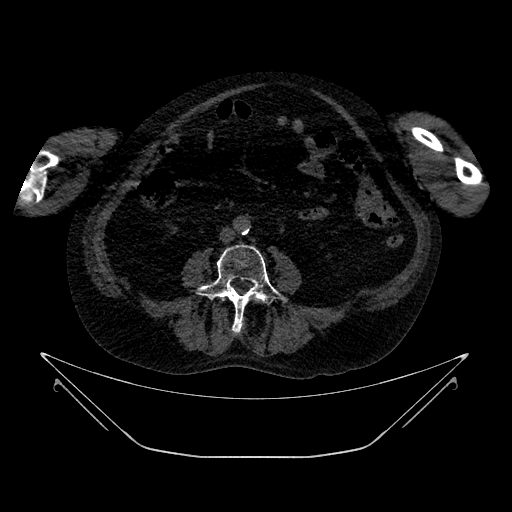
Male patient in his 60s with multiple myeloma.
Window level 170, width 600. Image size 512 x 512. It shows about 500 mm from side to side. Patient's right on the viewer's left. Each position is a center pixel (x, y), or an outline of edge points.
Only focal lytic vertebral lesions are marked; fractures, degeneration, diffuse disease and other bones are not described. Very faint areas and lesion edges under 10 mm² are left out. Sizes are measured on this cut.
Axial CT slice of the trunk, standard (polyenergetic) image; non-contrast, dual-layer spectral CT.
The slice lies in the lumbar spine.
The slice passes through L4.
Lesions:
No focal lytic lesion is marked on this image.